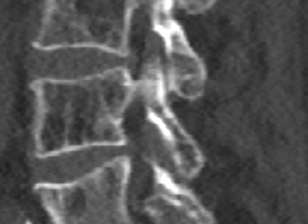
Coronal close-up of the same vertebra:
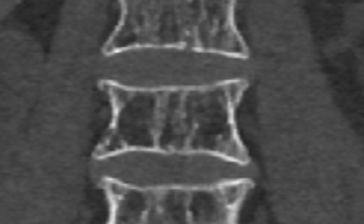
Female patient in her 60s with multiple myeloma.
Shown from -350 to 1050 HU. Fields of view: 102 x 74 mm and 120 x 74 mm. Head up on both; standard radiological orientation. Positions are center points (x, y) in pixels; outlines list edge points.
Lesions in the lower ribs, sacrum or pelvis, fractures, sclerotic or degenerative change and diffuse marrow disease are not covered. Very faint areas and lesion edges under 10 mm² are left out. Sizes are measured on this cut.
Spine CT, one level in sagittal and coronal reformats, conventional reconstruction; non-contrast, dual-layer spectral CT.
The pictures show the lumbar spine.
The pictures are centered on L4. Neighbors in view: L2, L3 and L5.
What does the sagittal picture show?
Focal osteolytic lesion, partly visible, seen as 2 separate areas, center (98, 20) and center (70, 30).
Focal osteolytic lesion, 24 x 18 mm, outline (48, 84) (76, 85) (87, 91) (88, 103) (97, 107) (91, 121) (94, 133) (92, 139) (84, 136) (74, 143) (64, 137) (51, 150) (45, 146) (41, 133) (47, 124) (47, 115) (53, 108) (49, 100) (56, 94) (54, 90) (45, 89).
Focal osteolytic lesion, 9 x 6 mm, at center (75, 201).
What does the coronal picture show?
- Focal osteolytic lesion, partly visible, seen as 4 separate areas, center (211, 23), center (168, 23), outline (136, 12) (143, 16) (143, 21) (137, 24) (133, 16) (129, 18) (129, 21) (132, 30) (139, 37) (126, 46) (119, 46) (115, 40) (121, 33) (127, 16) and center (194, 8).
- Focal osteolytic lesion, 23 x 14 mm, seen as 3 separate areas, of which the first was measured, center (130, 121), center (207, 119) and outline (171, 95) (176, 95) (176, 107) (171, 115) (171, 122) (174, 131) (182, 135) (182, 143) (172, 142) (162, 145) (160, 137) (166, 122) (166, 108).
- Focal osteolytic lesion, partly visible, seen as 2 separate areas, center (190, 208) and center (132, 206).